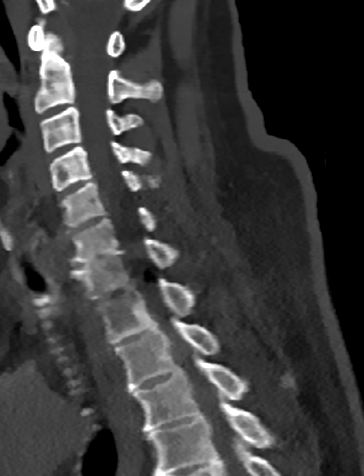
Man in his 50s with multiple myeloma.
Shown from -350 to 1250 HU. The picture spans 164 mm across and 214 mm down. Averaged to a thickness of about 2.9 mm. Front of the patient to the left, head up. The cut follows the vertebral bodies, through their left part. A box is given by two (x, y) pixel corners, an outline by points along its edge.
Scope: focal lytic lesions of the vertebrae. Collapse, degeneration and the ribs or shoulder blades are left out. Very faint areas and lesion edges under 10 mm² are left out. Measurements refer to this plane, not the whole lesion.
Sagittal reconstruction of a spine CT, virtual monoenergetic reconstruction at 40 keV; low-dose, no contrast.
The image shows C1 to T5.
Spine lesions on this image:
| Finding | Size | Location |
|---|---|---|
| osteolytic lesion | 6 by 4 mm | (46, 82)-(54, 93) |
| osteolytic lesion | 5 by 4 mm | (57, 170)-(67, 181) |
| osteolytic lesion | partly shown | (254, 465)-(264, 475) |